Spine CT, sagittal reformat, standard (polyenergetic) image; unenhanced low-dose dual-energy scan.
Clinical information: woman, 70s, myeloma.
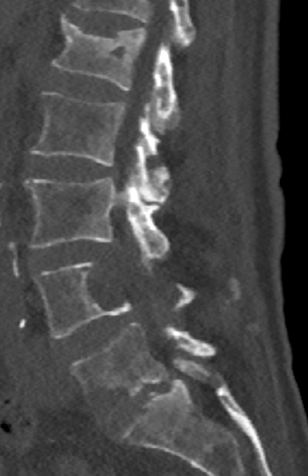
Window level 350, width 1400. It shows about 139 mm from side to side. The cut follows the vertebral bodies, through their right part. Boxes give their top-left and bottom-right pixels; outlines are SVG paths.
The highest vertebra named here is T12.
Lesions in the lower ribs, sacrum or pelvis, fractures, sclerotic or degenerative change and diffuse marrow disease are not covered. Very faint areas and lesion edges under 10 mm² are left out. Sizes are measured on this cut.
Levels shown: T12 to L5.
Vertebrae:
T12: x1=73 y1=0 x2=195 y2=48
L1: x1=52 y1=16 x2=179 y2=131
L2: x1=31 y1=92 x2=169 y2=205
L3: x1=24 y1=173 x2=169 y2=258
L4: x1=34 y1=262 x2=238 y2=338
L5: x1=70 y1=322 x2=214 y2=412
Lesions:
- Osteolytic lesion, 6 x 4 mm, at x1=113 y1=47 x2=123 y2=57.
- Osteolytic lesion, 21 x 13 mm, at x1=87 y1=265 x2=123 y2=309.
- Osteolytic lesion, 18 x 10 mm, at x1=87 y1=384 x2=127 y2=405.
- Osteolytic lesion, 7 x 5 mm, at x1=114 y1=356 x2=127 y2=367.